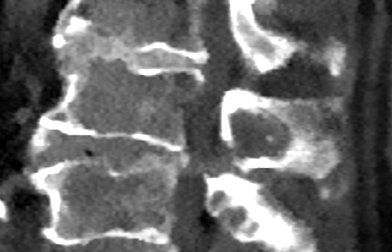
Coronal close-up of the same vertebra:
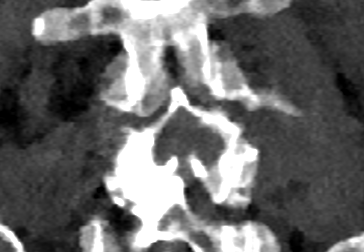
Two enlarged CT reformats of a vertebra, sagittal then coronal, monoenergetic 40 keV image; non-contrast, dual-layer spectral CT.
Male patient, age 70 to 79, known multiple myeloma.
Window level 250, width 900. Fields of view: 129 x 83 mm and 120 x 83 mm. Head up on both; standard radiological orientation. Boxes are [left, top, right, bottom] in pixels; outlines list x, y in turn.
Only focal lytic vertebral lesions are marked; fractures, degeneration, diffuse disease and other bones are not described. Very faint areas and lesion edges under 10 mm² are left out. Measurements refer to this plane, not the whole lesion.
Lumbar spine.
Centered on L3. Also in view: L2, L4 and L5.
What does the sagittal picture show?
20 x 13 mm lytic lesion, at [231, 111, 284, 156].
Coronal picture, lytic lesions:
- 23 x 18 mm lytic lesion, outline [180, 108, 196, 117, 199, 127, 209, 128, 223, 139, 223, 148, 216, 160, 206, 164, 193, 149, 182, 150, 164, 161, 157, 159, 156, 137].
- Partly shown lytic lesion, at [197, 233, 212, 251].
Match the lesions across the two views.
Sagittal [231, 111, 284, 156] matches coronal [156, 108, 223, 164]; AP 18 mm, transverse 22 mm, craniocaudal 19 mm.